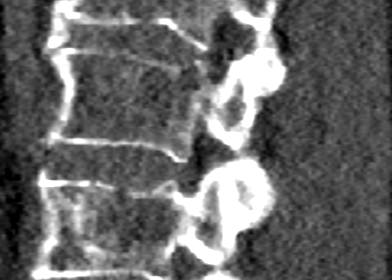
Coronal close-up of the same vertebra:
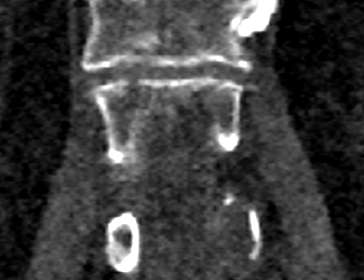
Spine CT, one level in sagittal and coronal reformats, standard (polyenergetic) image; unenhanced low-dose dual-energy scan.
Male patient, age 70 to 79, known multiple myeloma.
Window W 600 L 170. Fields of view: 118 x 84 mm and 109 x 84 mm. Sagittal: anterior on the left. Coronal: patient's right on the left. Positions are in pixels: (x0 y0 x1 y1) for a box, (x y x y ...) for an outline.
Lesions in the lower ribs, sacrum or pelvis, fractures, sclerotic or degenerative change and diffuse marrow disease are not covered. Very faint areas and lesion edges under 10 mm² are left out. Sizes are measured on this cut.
The pictures show the thoracic and lumbar spine.
The pictures are centered on L1. Also in view: T12 and L2.
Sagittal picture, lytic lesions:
| Finding | Size | Location |
|---|---|---|
| lytic lesion | partly visible | (124 0 161 13) |
| lytic lesion | 6 by 4 mm | (142 89 159 103) |
| lytic lesion | 13 by 9 mm | outline (64 227 69 227 73 232 82 256 76 259 69 258 66 267 58 269 51 262 51 256 61 243 61 230) |
| lytic lesion | 24 by 18 mm | outline (117 191 122 191 133 200 151 198 166 204 166 212 174 219 167 238 154 243 134 240 124 251 119 245 117 233 111 230 98 233 97 219 105 217 116 202) |
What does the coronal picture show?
| Label | Size on this cut | Position |
|---|---|---|
| lytic lesion | 5 by 4 mm | (217 105 229 120) |